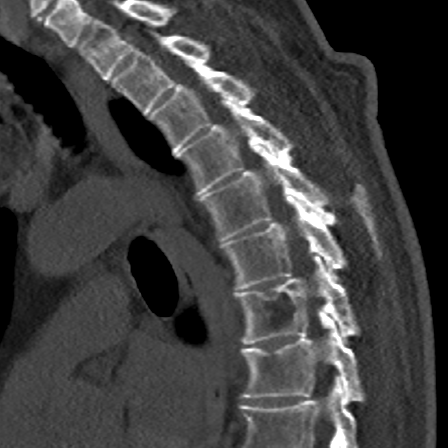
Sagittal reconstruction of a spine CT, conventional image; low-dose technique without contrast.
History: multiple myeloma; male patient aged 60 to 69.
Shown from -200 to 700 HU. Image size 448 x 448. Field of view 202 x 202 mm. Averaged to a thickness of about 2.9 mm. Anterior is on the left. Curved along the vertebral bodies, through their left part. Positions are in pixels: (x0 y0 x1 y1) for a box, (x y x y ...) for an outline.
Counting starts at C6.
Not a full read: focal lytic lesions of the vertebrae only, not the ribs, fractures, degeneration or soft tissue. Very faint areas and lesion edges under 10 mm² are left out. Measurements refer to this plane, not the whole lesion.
The image shows C6 to T9.
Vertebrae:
C6: (31 0 49 15)
C7: (38 0 89 46)
T1: (79 0 171 80)
T2: (111 36 208 114)
T3: (148 64 253 152)
T4: (176 104 290 193)
T5: (200 147 373 240)
T6: (222 198 345 288)
T7: (236 257 358 342)
T8: (241 311 364 401)
T9: (241 378 358 447)
Recorded lesions:
- 7 x 5 mm lytic lesion, at (96 29 106 40).
- 16 x 8 mm lytic lesion, outline (139 56 146 59 149 63 149 66 146 67 144 71 137 73 136 79 140 81 138 83 121 83 121 78 129 74 136 74 137 70 142 69 138 66 139 61 137 58); about 130 HU inside.
- 18 x 14 mm lytic lesion, outline (280 293 286 293 291 303 294 305 295 310 292 318 286 325 283 325 279 329 270 329 264 322 270 316 264 308 265 302 275 300); about -10 HU inside.
- 11 x 7 mm lytic lesion, outline (270 353 277 356 277 362 274 367 276 373 274 376 264 376 264 369 261 362 263 358); about 50 HU inside.